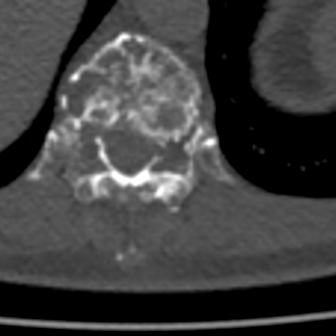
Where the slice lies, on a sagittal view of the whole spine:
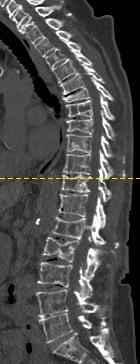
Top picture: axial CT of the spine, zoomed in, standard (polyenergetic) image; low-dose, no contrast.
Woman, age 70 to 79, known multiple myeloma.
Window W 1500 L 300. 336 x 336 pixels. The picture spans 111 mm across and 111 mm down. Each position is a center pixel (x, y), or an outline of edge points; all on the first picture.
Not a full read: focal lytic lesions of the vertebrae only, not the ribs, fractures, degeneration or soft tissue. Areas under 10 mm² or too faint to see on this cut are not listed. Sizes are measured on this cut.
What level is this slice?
The slice passes through T11.
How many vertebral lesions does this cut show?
One focal osteolytic lesion.
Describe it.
Focal osteolytic lesion, 1.6 x 0.8 cm, seen as 4 separate areas, of which the first was measured, outline (84, 74) (99, 74) (106, 78) (106, 83) (96, 85) (94, 92) (83, 101) (81, 112) (72, 114) (69, 111) (69, 89) (79, 82), center (90, 147), center (135, 50) and center (115, 58); attenuation near 10 HU.